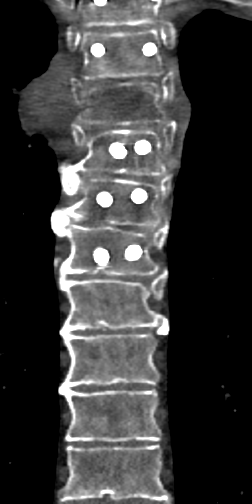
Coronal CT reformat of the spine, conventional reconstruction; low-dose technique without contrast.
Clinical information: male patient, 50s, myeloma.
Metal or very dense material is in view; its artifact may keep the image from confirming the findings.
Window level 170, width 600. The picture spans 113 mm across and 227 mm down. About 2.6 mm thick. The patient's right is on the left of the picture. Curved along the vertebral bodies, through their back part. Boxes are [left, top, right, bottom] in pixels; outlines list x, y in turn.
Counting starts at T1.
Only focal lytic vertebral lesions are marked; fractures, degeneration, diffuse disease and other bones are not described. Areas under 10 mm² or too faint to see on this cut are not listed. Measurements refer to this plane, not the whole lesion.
Vertebrae in view: T1 to T10.
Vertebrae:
T1: [79, 0, 161, 26]
T2: [83, 25, 162, 79]
T3: [87, 83, 164, 128]
T4: [63, 129, 164, 177]
T5: [67, 177, 166, 225]
T6: [61, 226, 157, 274]
T7: [61, 280, 159, 331]
T8: [62, 334, 159, 388]
T9: [61, 390, 161, 440]
T10: [60, 446, 168, 499]
Findings:
No focal lytic lesion is marked on this image.